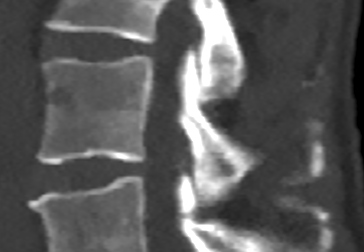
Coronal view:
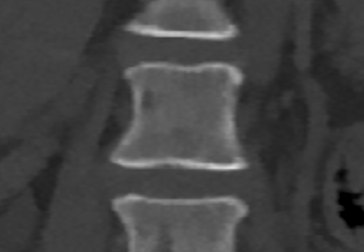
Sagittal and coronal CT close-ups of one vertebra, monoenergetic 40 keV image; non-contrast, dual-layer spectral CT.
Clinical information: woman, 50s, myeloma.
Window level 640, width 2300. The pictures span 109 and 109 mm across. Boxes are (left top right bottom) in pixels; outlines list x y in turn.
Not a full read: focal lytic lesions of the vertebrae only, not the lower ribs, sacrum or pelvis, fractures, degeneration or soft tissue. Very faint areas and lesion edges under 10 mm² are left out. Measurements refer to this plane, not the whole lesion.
Lumbar spine.
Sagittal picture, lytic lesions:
[{"label": "lytic lesion", "size": "0.7 x 0.5 cm", "location": "(52 87 73 107)"}]
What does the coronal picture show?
[{"label": "lytic lesion", "size": "0.6 x 0.4 cm", "location": "(141 91 156 108)"},
{"label": "lytic lesion", "size": "partly visible", "location": "(157 237 171 251)"}]
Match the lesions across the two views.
Sagittal (52 87 73 107) matches coronal (141 91 156 108); AP 6 mm, transverse 5 mm, craniocaudal 6 mm.